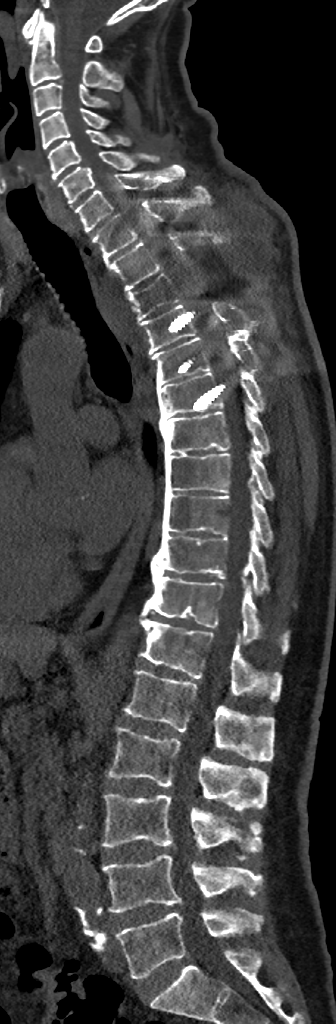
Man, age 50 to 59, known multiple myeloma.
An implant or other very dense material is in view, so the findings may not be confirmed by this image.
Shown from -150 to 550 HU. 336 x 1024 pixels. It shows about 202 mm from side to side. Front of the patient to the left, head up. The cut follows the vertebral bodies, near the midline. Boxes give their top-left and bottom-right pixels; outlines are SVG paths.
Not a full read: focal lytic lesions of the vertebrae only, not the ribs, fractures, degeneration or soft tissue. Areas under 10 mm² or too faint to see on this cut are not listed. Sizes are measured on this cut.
Sagittal CT reformat of the spine, conventional image; low-dose, no contrast.
Levels shown: C1 to L5.
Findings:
| Label | Size on this cut | Position |
|---|---|---|
| lytic lesion | 10 x 5 mm | x1=123 y1=270 x2=134 y2=284 |
| lytic lesion | 13 x 10 mm | x1=172 y1=432 x2=191 y2=448 |
| lytic lesion | 20 x 14 mm | x1=171 y1=458 x2=194 y2=487 |
| lytic lesion | 20 x 12 mm | x1=170 y1=497 x2=190 y2=529 |
| lytic lesion | 9 x 4 mm | x1=126 y1=939 x2=132 y2=953 |